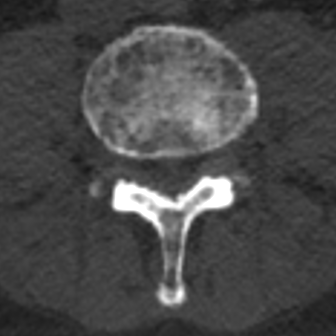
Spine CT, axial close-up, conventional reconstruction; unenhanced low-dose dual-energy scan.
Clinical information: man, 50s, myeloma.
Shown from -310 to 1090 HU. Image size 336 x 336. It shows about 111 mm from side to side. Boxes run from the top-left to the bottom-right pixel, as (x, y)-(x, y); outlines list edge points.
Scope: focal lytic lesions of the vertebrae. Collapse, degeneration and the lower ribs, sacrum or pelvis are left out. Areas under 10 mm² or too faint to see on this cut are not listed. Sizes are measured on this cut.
Region: lumbar spine.
The vertebra's cross-section is at (81, 26)-(258, 305).
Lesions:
Lytic lesion, 16 mm, in 2 parts (size of the first), outline (136, 44) (142, 44) (145, 52) (163, 53) (163, 62) (131, 63) (126, 68) (121, 68) (116, 63) (116, 58) (121, 53) (131, 52) and outline (162, 122) (166, 125) (160, 127) (159, 135) (162, 138) (158, 142) (157, 149) (151, 152) (139, 149) (142, 142) (147, 142) (152, 138) (153, 131) (160, 127). Lytic lesion, 12 mm, at (222, 58)-(241, 89).
Summary: two lytic lesions. Largest: 16 mm.